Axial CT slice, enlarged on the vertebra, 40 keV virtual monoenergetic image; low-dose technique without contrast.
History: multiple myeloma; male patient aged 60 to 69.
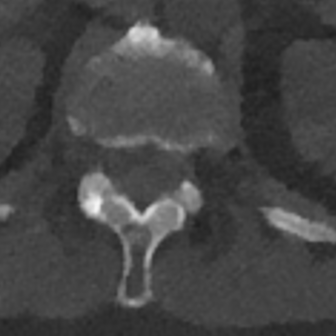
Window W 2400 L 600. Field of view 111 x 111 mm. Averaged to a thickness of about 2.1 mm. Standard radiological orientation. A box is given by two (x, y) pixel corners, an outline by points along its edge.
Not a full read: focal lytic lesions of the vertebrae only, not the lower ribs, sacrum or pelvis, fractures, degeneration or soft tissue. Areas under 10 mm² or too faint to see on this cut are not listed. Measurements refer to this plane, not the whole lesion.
Thoracic and lumbar spine.
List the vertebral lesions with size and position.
| Label | Size on this cut | Position |
|---|---|---|
| focal osteolytic lesion | 12 mm | (126, 262)-(142, 297) |